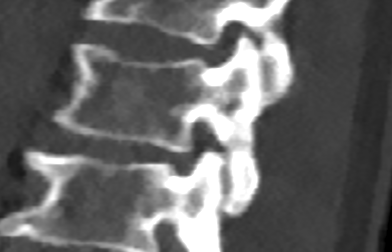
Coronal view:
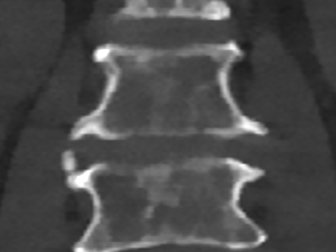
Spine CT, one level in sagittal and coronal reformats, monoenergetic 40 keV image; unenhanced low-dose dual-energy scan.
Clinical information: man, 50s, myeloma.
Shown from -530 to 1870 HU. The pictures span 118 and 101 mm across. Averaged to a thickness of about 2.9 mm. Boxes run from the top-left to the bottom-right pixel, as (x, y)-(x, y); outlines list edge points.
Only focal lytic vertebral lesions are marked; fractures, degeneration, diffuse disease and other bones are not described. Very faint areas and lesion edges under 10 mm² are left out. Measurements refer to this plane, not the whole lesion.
Region: lumbar spine.
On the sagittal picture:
- Focal lytic lesion, partly visible, at (152, 0)-(182, 11).
- Focal lytic lesion, 37 x 22 mm, outline (95, 62) (121, 65) (117, 78) (111, 82) (111, 114) (120, 122) (125, 122) (143, 101) (142, 74) (161, 68) (182, 68) (187, 78) (185, 85) (196, 94) (192, 101) (177, 103) (169, 110) (179, 126) (174, 138) (168, 139) (152, 122) (144, 133) (134, 127) (126, 131) (122, 127) (109, 129) (79, 122) (76, 113) (99, 82) (93, 68).
- Focal lytic lesion, 28 x 20 mm, outline (89, 168) (98, 173) (97, 182) (101, 186) (111, 178) (129, 178) (133, 172) (141, 178) (139, 192) (131, 197) (133, 210) (124, 217) (125, 228) (120, 235) (111, 235) (110, 230) (103, 235) (71, 235) (63, 227) (67, 221) (62, 217) (64, 209) (59, 198) (70, 180).
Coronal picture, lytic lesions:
- Focal lytic lesion, 38 x 23 mm, outline (199, 56) (219, 63) (215, 82) (229, 106) (232, 121) (227, 127) (209, 126) (198, 131) (199, 118) (211, 113) (205, 102) (205, 91) (210, 88) (206, 83) (194, 87) (184, 116) (172, 114) (167, 104) (173, 96) (170, 89) (178, 80) (171, 75) (145, 80) (153, 96) (148, 125) (114, 124) (120, 114) (108, 111) (106, 106) (124, 84) (120, 80) (123, 70) (157, 74) (164, 66).
- Focal lytic lesion, 23 x 14 mm, seen as 3 separate areas, of which the first was measured, (97, 174)-(149, 239), (154, 192)-(224, 235) and (168, 170)-(201, 185).
- Focal lytic lesion, 6 x 4 mm, at (238, 228)-(255, 241).
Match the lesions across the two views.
Sagittal (76, 62)-(196, 139) matches coronal (106, 56)-(232, 133); AP 36 mm, transverse 38 mm, craniocaudal 23 mm.